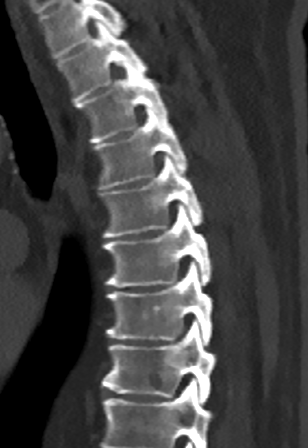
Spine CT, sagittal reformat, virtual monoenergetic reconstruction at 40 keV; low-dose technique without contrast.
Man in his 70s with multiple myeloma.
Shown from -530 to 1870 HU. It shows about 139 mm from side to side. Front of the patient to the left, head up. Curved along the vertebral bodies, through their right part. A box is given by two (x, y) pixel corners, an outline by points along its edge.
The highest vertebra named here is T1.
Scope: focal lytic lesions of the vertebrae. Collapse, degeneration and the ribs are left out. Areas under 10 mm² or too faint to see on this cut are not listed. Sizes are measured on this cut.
Levels shown: T1 to T10.
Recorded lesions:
- 9 x 6 mm lytic lesion, at (149, 371)-(161, 389).